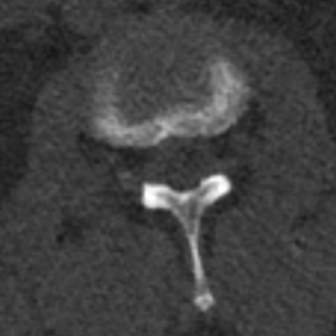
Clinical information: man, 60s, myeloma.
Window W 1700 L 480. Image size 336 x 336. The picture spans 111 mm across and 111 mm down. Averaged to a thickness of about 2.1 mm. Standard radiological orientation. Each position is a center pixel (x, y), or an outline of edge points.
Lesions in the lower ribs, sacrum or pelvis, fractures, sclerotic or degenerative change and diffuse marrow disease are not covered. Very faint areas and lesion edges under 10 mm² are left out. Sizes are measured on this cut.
Axial CT of the spine, zoomed in, standard (polyenergetic) image; low-dose, no contrast.
The slice lies in the lumbar spine.
Spine lesions on this image:
No lytic lesion was outlined on this cut.